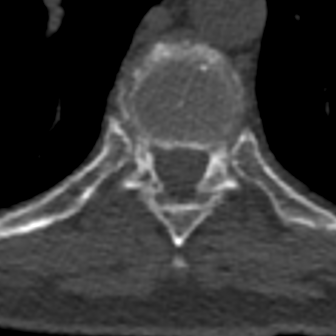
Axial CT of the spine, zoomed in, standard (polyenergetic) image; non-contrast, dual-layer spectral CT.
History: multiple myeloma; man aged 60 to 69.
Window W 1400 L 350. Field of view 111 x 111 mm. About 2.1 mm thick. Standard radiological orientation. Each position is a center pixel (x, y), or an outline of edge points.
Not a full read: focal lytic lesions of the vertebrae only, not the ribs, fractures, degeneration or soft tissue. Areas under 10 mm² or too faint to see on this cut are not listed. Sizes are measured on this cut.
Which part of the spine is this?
The slice lies in the thoracic spine.
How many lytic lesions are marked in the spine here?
No lytic lesion was outlined on this cut.